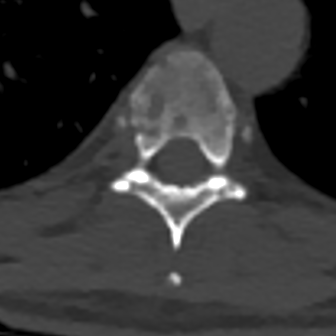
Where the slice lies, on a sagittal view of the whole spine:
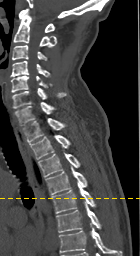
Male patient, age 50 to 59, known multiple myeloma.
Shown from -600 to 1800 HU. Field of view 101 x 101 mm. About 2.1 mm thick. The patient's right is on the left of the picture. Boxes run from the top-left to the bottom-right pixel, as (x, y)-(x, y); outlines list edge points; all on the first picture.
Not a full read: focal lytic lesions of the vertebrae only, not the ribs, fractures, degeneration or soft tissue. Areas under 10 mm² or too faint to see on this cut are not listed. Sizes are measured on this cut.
First image: axial CT slice, enlarged on the vertebra, virtual monoenergetic reconstruction at 40 keV; low-dose, no contrast.
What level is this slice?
Level: T5.
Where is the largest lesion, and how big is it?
Osteolytic lesion, 10 x 4 mm, at (200, 81)-(215, 113).
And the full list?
- Osteolytic lesion, 8 x 4 mm, at (148, 94)-(163, 119).
- Osteolytic lesion, 10 x 4 mm, at (200, 81)-(215, 113).